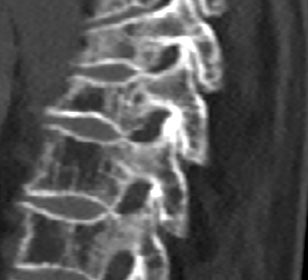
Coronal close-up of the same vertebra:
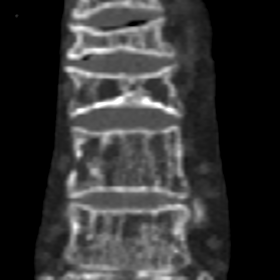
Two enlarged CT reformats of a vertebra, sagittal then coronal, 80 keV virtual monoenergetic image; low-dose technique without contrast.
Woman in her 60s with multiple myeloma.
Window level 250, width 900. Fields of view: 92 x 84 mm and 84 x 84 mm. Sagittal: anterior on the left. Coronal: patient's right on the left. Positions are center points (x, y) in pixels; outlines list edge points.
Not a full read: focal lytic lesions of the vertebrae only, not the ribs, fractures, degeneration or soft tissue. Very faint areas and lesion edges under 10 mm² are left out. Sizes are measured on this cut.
The pictures show the thoracic spine.
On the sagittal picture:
| Finding | Size | Location |
|---|---|---|
| lytic lesion | 5 by 4 mm | center (125, 50) |
| lytic lesion | 11 by 7 mm | center (84, 99) |
| lytic lesion | 21 by 16 mm | center (77, 163) |
| lytic lesion | 17 by 12 mm | in 2 parts (size of the first), center (46, 239) and outline (97, 223) (103, 228) (94, 233) (89, 242) (87, 264) (81, 266) (76, 254) (79, 245) (75, 238) (75, 229) (78, 225) (93, 226) |
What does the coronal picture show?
| Finding | Size | Location |
|---|---|---|
| lytic lesion | 14 by 6 mm | outline (105, 78) (112, 79) (118, 84) (117, 95) (94, 99) (88, 103) (80, 103) (74, 97) (74, 91) (86, 87) (86, 93) (93, 99) (100, 81) |
| lytic lesion | 9 by 5 mm | center (156, 90) |
| lytic lesion | 17 by 13 mm | in 3 parts (size of the first), outline (93, 138) (98, 139) (100, 151) (118, 141) (117, 163) (121, 166) (115, 173) (115, 181) (111, 185) (106, 184) (107, 162) (99, 155) (86, 163) (88, 179) (80, 181) (77, 178) (74, 165) (83, 156) (83, 146), outline (155, 135) (160, 135) (164, 139) (161, 149) (167, 168) (164, 173) (165, 180) (162, 180) (158, 172) (155, 152) (150, 142) and center (176, 184) |
| lytic lesion | 16 by 6 mm | in 2 parts (size of the first), outline (164, 212) (170, 214) (169, 223) (145, 221) (138, 225) (131, 237) (123, 237) (122, 229) (127, 216) (147, 215) (153, 218) and center (84, 244) |
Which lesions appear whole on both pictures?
The lesion at center (84, 99) (sagittal) is the one at center (156, 90) (coronal): 11 mm front to back, 8 mm side to side, 8 mm tall.